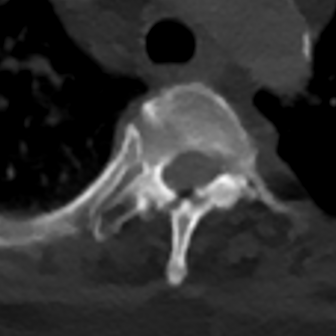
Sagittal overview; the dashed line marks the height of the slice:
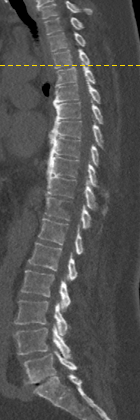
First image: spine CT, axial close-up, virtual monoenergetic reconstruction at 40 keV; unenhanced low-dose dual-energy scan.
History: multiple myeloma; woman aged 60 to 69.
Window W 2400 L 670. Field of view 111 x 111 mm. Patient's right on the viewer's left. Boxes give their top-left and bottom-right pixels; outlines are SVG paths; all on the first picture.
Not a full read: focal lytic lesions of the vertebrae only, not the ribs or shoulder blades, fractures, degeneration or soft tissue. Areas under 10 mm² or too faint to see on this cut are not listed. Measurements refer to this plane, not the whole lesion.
The slice cuts parts of T3 and T4.
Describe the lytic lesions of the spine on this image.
No focal lytic lesion is marked on this image.